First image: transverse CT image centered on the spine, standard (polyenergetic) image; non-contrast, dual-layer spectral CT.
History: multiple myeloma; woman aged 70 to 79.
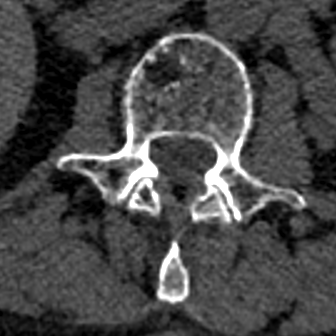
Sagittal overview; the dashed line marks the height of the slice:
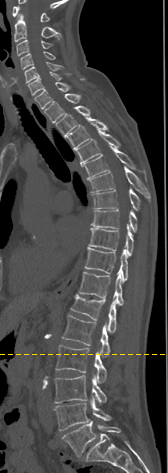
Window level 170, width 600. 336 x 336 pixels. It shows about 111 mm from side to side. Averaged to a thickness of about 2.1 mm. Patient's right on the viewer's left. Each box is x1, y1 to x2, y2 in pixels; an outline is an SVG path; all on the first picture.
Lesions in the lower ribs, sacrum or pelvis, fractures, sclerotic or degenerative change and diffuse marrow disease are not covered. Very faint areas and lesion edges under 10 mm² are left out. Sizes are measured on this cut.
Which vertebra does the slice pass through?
The slice cuts parts of L1 and L2.
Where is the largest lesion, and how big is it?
Focal osteolytic lesion, 19 x 14 mm, outline M181 39H188L190 43L178 50L176 56L182 68L185 71L194 72L196 77L172 80L166 85L151 83L145 77V65L156 61L158 54H168L173 44Z; attenuation near -40 HU.
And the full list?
- Focal osteolytic lesion, 19 x 14 mm, outline M181 39H188L190 43L178 50L176 56L182 68L185 71L194 72L196 77L172 80L166 85L151 83L145 77V65L156 61L158 54H168L173 44Z; attenuation near -40 HU.
- Focal osteolytic lesion, 6 x 4 mm, at x1=203 y1=97 x2=214 y2=113.